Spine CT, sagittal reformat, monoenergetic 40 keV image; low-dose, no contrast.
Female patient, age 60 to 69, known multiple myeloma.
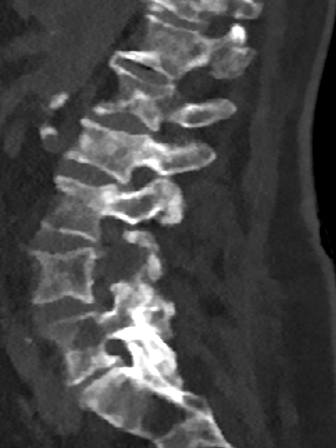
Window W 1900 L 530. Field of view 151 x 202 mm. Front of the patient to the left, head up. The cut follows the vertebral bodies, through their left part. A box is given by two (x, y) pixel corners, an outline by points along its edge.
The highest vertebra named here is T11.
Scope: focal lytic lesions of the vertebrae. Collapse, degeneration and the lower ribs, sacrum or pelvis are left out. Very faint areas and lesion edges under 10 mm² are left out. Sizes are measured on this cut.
Levels shown: T11 to L5.
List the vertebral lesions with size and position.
[{"label": "focal osteolytic lesion", "size": "7 by 3 mm", "location": "(198, 13)-(213, 20)"},
{"label": "focal osteolytic lesion", "size": "6 by 4 mm", "location": "(190, 46)-(199, 56)"},
{"label": "focal osteolytic lesion", "size": "9 by 7 mm", "location": "(70, 264)-(84, 282)"},
{"label": "focal osteolytic lesion", "size": "14 by 11 mm", "location": "(74, 320)-(101, 346)"}]